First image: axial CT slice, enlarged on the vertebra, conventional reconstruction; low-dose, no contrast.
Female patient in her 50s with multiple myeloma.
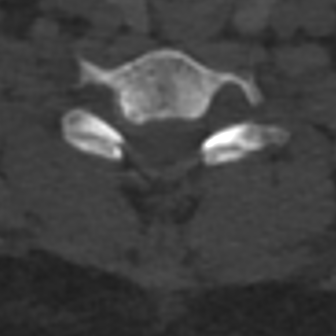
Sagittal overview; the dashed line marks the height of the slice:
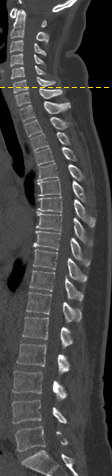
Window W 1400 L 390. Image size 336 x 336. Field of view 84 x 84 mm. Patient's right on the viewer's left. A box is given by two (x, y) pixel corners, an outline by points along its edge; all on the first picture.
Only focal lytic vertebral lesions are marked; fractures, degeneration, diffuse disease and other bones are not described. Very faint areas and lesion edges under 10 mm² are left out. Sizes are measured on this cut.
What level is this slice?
Levels in the slice: C6 and C7.
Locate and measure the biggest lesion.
No lytic lesion is recorded on this cut.